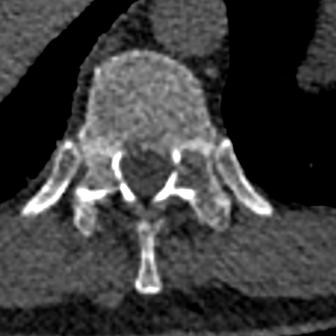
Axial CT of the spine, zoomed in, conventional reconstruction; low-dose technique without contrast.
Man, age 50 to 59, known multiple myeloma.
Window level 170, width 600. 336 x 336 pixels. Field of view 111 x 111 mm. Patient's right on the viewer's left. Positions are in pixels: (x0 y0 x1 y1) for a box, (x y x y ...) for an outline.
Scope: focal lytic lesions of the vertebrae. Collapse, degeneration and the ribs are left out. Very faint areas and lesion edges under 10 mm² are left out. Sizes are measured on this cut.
Region: thoracic spine.
The vertebra's cross-section is at (74 51 230 233).
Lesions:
15 x 10 mm osteolytic lesion, at (178 152 209 192).
In all, one osteolytic lesion on this image.